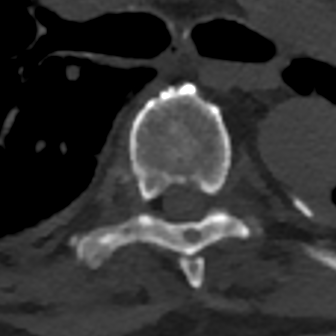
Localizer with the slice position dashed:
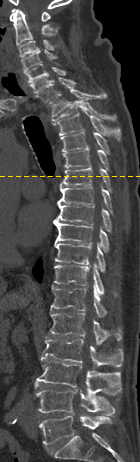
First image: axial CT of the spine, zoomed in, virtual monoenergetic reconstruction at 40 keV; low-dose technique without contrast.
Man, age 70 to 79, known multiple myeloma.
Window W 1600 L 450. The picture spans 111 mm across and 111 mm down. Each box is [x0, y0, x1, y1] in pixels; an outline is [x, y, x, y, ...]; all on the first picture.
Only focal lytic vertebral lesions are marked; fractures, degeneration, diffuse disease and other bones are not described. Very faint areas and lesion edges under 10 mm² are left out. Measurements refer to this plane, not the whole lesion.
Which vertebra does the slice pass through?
Levels in the slice: T5 and T6.
Vertebra: [86, 86, 248, 262].
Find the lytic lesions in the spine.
No focal lytic lesion is marked on this image.